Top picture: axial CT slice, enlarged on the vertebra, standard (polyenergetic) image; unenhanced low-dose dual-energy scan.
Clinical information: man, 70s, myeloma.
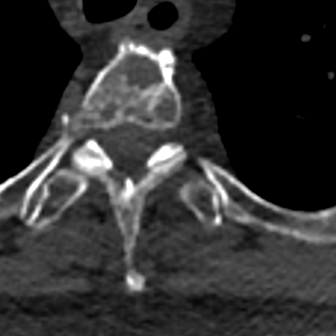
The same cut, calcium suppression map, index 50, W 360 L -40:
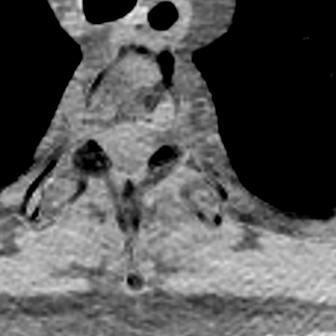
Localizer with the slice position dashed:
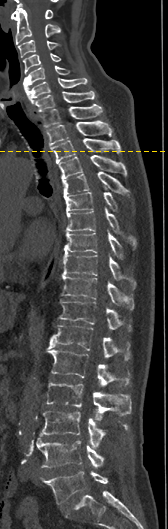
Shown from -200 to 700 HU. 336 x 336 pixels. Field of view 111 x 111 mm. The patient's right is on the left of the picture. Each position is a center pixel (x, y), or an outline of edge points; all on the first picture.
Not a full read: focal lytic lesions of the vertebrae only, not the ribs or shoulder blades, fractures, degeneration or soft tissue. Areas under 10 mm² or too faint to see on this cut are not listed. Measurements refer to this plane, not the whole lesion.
The slice cuts parts of T3 and T4.
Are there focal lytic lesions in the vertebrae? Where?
- Lytic lesion, 6 by 5 mm, at center (108, 112).
- Lytic lesion, 13 by 10 mm, at center (142, 72).
- Lytic lesion, 8 by 6 mm, at center (164, 111).